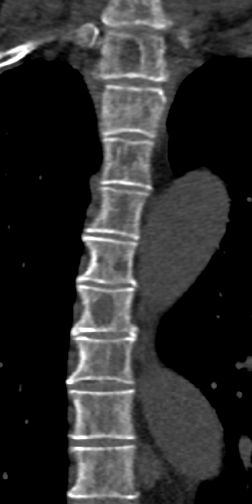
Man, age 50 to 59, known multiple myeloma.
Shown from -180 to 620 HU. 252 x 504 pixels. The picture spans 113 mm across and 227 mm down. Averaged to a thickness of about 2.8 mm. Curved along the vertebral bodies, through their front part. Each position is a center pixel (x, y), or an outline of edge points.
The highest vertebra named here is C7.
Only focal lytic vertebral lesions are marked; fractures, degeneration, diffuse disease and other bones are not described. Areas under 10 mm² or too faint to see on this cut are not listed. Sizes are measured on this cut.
Spine CT, coronal reformat, standard (polyenergetic) image; low-dose technique without contrast.
Levels shown: C7 to T9.
Spine lesions on this image:
- 12 by 9 mm focal lytic lesion, at center (129, 52).
- 8 by 5 mm focal lytic lesion, at center (127, 157).
- 19 by 13 mm focal lytic lesion, at center (118, 213).
- 6 by 5 mm focal lytic lesion, at center (119, 265).
- 15 by 11 mm focal lytic lesion, at center (102, 310).
- 15 by 7 mm focal lytic lesion, at center (116, 359).
- 5 by 4 mm focal lytic lesion, at center (99, 473).